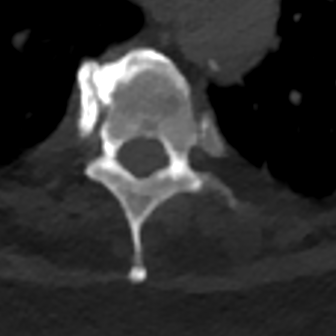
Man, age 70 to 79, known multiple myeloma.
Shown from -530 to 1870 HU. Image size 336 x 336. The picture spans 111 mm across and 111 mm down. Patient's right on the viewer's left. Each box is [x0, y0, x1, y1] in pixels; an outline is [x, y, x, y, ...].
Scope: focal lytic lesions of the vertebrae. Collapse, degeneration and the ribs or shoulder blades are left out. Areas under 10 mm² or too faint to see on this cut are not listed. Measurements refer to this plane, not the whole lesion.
Axial CT of the spine, zoomed in, monoenergetic 40 keV image; low-dose, no contrast.
Region: thoracic spine.
Vertebra: [84, 62, 234, 280].
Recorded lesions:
No lytic lesion is recorded on this cut.